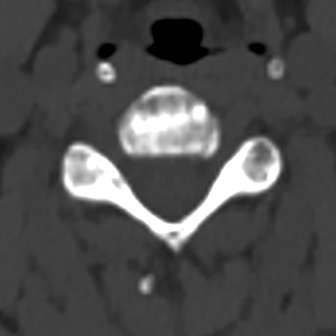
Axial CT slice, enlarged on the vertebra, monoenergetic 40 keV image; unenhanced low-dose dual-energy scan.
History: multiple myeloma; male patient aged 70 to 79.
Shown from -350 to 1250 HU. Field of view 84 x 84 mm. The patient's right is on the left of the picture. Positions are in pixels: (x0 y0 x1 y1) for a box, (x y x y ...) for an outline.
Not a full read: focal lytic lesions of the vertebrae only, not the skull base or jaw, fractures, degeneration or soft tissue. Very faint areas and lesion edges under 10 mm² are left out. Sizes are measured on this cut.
Region: cervical spine.
Lesions:
No lytic lesion is recorded on this cut.